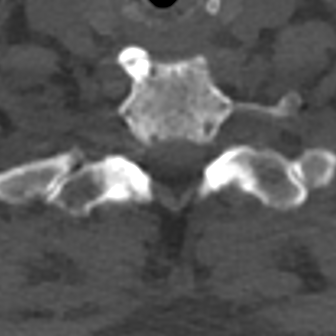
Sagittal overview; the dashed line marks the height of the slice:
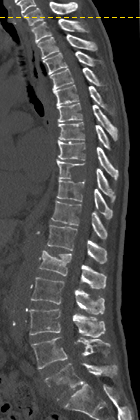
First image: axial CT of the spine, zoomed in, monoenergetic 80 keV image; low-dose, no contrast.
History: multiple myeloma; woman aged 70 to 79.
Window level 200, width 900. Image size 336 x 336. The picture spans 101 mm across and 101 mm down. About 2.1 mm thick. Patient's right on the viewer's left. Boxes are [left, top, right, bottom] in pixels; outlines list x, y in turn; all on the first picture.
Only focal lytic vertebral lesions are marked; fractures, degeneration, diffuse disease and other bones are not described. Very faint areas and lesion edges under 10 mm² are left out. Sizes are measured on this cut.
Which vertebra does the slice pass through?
Levels in the slice: C7 and T1.
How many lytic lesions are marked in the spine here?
No lytic lesion was outlined on this cut.